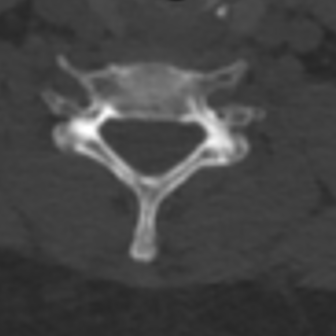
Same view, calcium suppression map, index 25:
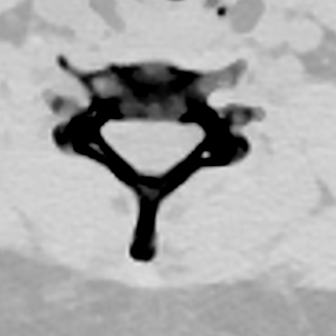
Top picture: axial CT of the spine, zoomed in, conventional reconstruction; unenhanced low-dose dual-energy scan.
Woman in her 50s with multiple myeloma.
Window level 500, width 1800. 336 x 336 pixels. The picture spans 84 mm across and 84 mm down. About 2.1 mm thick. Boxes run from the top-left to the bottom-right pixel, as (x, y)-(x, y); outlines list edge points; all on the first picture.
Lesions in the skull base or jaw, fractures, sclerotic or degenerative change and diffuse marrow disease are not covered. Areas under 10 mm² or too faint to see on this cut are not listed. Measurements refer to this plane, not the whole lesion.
The slice lies in the cervical spine.
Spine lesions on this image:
No lytic lesion was outlined on this cut.